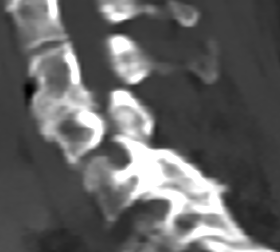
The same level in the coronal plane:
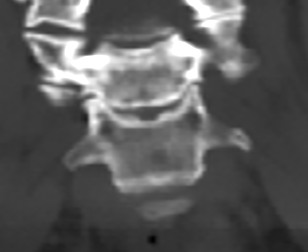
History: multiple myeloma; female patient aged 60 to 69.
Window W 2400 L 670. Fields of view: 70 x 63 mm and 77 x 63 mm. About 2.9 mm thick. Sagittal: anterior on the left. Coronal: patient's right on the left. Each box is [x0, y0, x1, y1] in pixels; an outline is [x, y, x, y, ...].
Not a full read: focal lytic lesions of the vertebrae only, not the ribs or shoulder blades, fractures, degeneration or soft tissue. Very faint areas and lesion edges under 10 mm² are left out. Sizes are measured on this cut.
Spine CT, one level in sagittal and coronal reformats, virtual monoenergetic reconstruction at 40 keV; low-dose technique without contrast.
Cervical and thoracic spine.
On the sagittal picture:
[{"label": "lytic lesion", "size": "5 mm", "location": "[60, 120, 80, 138]"}]
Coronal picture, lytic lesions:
[{"label": "lytic lesion", "size": "5 mm", "location": "[183, 108, 201, 129]"}]